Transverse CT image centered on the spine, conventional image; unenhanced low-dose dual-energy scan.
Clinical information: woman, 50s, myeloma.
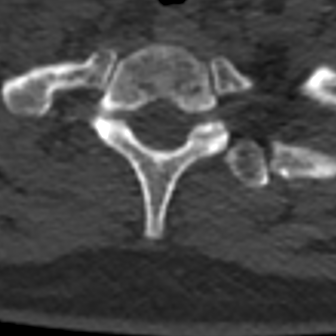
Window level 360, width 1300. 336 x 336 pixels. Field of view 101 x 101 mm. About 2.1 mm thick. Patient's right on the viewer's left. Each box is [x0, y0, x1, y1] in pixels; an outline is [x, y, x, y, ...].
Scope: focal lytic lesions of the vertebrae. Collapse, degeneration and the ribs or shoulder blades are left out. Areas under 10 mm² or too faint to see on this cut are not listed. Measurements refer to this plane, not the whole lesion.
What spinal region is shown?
Region: thoracic spine.
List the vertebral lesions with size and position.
No focal lytic lesion is marked on this image.